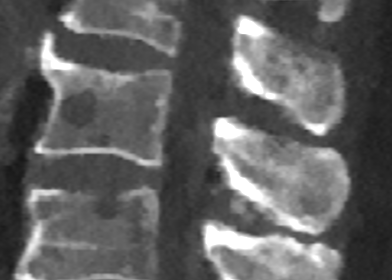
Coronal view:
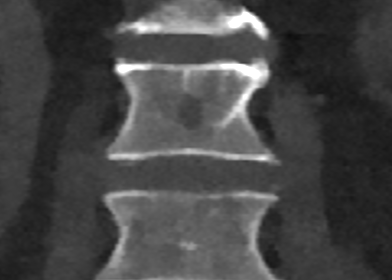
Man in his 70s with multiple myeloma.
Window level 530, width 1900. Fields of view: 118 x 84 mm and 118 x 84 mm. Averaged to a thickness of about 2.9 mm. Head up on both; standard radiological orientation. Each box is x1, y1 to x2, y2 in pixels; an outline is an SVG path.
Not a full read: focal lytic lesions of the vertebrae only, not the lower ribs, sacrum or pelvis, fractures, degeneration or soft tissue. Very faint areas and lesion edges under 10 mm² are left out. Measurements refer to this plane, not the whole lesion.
Sagittal and coronal CT close-ups of one vertebra, virtual monoenergetic reconstruction at 40 keV; low-dose technique without contrast.
Region: thoracic and lumbar spine.
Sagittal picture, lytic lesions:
[{"label": "osteolytic lesion", "size": "12 x 10 mm", "location": "x1=61 y1=92 x2=96 y2=128"},
{"label": "osteolytic lesion", "size": "7 x 3 mm", "location": "x1=87 y1=136 x2=109 y2=147"}]
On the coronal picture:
[{"label": "osteolytic lesion", "size": "11 x 7 mm", "location": "x1=177 y1=94 x2=201 y2=128"}]
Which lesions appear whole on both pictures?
Sagittal x1=61 y1=92 x2=96 y2=128 matches coronal x1=177 y1=94 x2=201 y2=128; AP 11 mm, transverse 7 mm, craniocaudal 11 mm.